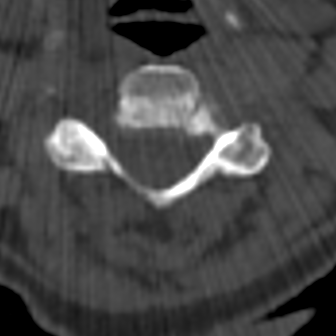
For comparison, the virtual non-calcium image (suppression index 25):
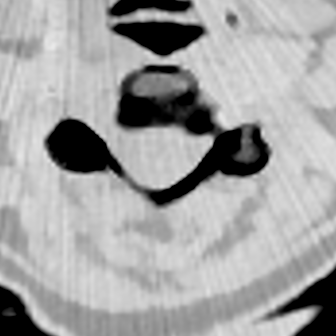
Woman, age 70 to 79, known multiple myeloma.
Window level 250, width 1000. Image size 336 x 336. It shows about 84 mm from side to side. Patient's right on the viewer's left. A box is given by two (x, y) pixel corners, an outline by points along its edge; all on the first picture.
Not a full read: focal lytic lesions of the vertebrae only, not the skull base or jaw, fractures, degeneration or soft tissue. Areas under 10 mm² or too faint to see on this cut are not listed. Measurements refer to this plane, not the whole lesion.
First image: spine CT, axial close-up, conventional image; low-dose, no contrast.
The slice lies in the cervical spine.
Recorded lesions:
No lytic lesion was outlined on this cut.